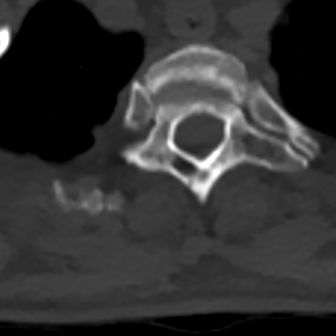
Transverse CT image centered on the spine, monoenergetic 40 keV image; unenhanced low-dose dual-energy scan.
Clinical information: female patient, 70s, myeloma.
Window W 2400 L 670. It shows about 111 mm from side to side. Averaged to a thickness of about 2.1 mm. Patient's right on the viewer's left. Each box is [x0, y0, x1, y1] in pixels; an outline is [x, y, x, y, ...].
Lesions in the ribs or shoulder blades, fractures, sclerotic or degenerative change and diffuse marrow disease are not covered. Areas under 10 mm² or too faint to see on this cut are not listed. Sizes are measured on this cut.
Thoracic spine.
Levels in the slice: T1 and T2.
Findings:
7 x 4 mm focal lytic lesion, at [174, 157, 193, 174].
Total: one focal lytic lesion.